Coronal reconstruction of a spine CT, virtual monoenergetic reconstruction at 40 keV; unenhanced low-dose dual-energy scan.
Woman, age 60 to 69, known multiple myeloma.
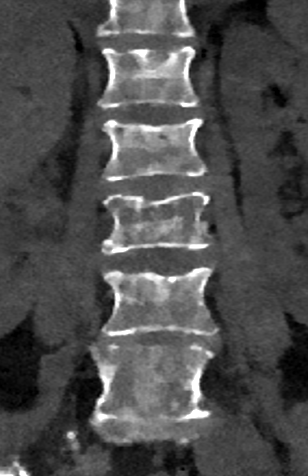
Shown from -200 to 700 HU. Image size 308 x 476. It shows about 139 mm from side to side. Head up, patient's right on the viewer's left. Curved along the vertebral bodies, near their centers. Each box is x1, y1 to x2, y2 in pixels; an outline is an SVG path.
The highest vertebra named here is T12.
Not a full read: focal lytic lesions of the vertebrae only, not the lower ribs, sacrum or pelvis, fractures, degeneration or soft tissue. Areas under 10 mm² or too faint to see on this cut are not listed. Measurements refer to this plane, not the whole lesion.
Levels shown: T12 to L5.
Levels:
T12: x1=97 y1=0 x2=192 y2=36
L1: x1=98 y1=47 x2=197 y2=107
L2: x1=103 y1=120 x2=205 y2=179
L3: x1=102 y1=192 x2=209 y2=252
L4: x1=102 y1=267 x2=216 y2=335
L5: x1=93 y1=346 x2=211 y2=417
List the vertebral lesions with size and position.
Focal osteolytic lesion, 0.6 x 0.5 cm, at x1=163 y1=20 x2=175 y2=31. Focal osteolytic lesion, 1.0 x 0.6 cm, at x1=119 y1=55 x2=140 y2=69. 2.8 x 1.5 cm focal osteolytic lesion, in 3 parts (size of the first), outline M192 196H198L201 199V205L194 209V222L191 230H188L184 226V217L182 215L175 214L171 217H165L151 211L152 221L148 219L144 220L141 216L142 208H157L161 204L169 203H172L175 207L182 199H189Z, outline M114 199H120L124 201V205L127 208H133L131 215L133 221L131 223L121 224L119 222V209L117 207H111L110 204L111 200Z and x1=122 y1=232 x2=131 y2=246. Focal osteolytic lesion, 0.6 x 0.4 cm, at x1=119 y1=281 x2=131 y2=290.
Total: four focal osteolytic lesions. Largest: 2.8 x 1.5 cm.